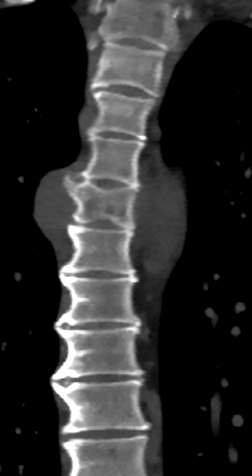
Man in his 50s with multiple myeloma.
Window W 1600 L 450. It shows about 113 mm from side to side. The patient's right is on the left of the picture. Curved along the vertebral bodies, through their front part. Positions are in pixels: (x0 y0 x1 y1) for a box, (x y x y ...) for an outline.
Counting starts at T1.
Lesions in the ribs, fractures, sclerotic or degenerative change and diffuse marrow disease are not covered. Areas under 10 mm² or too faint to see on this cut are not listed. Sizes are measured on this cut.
Coronal reconstruction of a spine CT, monoenergetic 40 keV image; low-dose technique without contrast.
Levels shown: T1 to T10.
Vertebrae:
T1: (100 0 177 48)
T2: (92 43 163 94)
T3: (90 91 154 139)
T4: (81 135 143 185)
T5: (70 182 136 227)
T6: (61 226 134 274)
T7: (58 276 138 323)
T8: (53 328 141 378)
T9: (53 381 149 432)
T10: (63 436 147 475)
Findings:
- 13 x 7 mm osteolytic lesion, at (148 11 163 37).